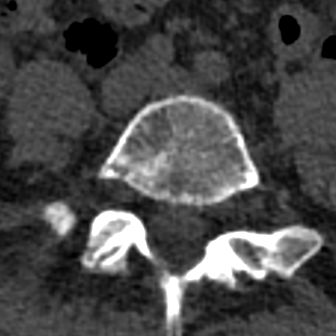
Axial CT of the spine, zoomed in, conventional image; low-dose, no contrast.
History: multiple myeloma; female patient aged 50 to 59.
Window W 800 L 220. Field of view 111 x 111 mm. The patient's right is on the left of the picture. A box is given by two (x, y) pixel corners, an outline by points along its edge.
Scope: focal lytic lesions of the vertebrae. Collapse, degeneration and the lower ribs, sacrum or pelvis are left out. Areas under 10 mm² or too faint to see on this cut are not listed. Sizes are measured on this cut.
Region: lumbar spine.
The vertebra's cross-section is at (99, 96)-(258, 284).
Spine lesions on this image:
1.7 x 1.0 cm lytic lesion, outline (162, 111) (166, 112) (169, 121) (169, 128) (164, 132) (166, 140) (163, 146) (153, 148) (143, 143) (139, 147) (135, 145) (129, 147) (129, 138) (136, 134) (147, 134) (151, 127) (149, 118).
In all, one lytic lesion on this image.